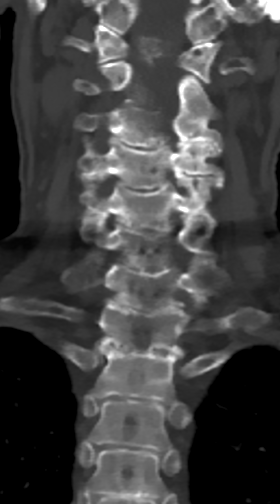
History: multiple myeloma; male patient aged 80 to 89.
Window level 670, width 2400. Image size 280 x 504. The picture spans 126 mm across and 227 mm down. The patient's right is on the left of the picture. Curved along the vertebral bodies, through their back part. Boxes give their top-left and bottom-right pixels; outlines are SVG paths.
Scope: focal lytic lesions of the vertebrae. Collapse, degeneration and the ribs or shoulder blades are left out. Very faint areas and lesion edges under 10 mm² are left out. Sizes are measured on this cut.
Coronal reconstruction of a spine CT, 40 keV virtual monoenergetic image; non-contrast, dual-layer spectral CT.
Levels shown: C1 to T5.
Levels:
C1: x1=64 y1=25 x2=252 y2=82; C2: x1=73 y1=62 x2=217 y2=119; C3: x1=73 y1=100 x2=222 y2=149; C4: x1=77 y1=137 x2=223 y2=188; C5: x1=79 y1=177 x2=222 y2=228; C6: x1=79 y1=214 x2=215 y2=269; C7: x1=62 y1=256 x2=228 y2=308; T1: x1=99 y1=296 x2=204 y2=351; T2: x1=95 y1=352 x2=180 y2=400; T3: x1=90 y1=400 x2=167 y2=449; T4: x1=88 y1=450 x2=164 y2=497; T5: x1=95 y1=496 x2=155 y2=503
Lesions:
No focal lytic lesion is marked on this image.